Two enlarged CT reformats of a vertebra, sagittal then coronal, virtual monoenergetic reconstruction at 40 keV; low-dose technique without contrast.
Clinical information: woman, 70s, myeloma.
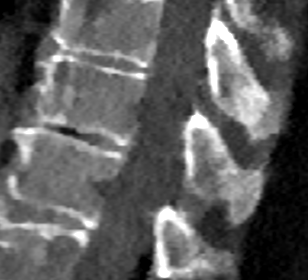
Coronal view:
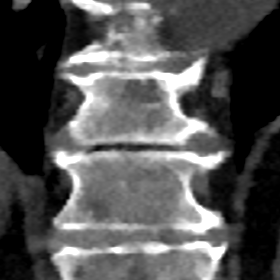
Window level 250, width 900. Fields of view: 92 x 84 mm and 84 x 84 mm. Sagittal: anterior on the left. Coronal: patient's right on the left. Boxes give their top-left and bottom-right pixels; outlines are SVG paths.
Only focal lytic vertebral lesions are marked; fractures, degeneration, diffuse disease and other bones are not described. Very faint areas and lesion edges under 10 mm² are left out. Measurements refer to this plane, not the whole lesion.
Thoracic spine.
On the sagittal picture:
- Partly shown lytic lesion, outline M86 0H102L106 2L105 6L110 8V12L98 13L92 22L94 27L90 29L82 28L86 20Z.
- 7 x 4 mm lytic lesion, at x1=54 y1=61 x2=67 y2=84.
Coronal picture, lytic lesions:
- 12 x 8 mm lytic lesion, at x1=125 y1=77 x2=160 y2=102.
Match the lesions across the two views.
The lesion at x1=54 y1=61 x2=67 y2=84 (sagittal) is the one at x1=125 y1=77 x2=160 y2=102 (coronal): 4 mm front to back, 11 mm side to side, 8 mm tall.